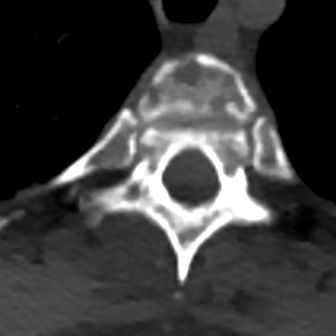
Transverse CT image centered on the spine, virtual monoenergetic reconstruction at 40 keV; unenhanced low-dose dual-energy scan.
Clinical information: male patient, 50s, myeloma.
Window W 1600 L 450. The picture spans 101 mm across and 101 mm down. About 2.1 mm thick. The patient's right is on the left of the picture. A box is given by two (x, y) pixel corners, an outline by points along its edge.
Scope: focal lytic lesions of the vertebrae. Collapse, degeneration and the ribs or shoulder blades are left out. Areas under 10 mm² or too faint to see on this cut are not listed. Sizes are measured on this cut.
Region: thoracic spine.
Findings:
| Finding | Size | Location |
|---|---|---|
| focal osteolytic lesion | 2.4 x 1.1 cm | seen as 2 separate areas, of which the first was measured, outline (191, 62) (201, 67) (228, 72) (237, 85) (237, 91) (243, 97) (243, 109) (240, 111) (234, 101) (226, 102) (221, 108) (213, 107) (213, 100) (228, 91) (220, 77) (207, 79) (201, 76) (195, 85) (177, 81) (174, 75) (175, 68) and (149, 87)-(159, 101) |